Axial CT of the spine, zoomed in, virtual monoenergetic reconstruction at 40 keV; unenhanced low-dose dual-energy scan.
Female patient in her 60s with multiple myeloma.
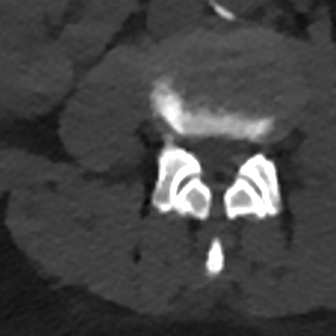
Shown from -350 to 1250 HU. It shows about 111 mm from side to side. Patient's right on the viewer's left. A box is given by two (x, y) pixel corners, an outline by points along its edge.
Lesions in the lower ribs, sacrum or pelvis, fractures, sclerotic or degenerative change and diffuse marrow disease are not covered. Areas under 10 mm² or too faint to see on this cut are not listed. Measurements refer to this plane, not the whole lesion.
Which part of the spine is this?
The slice lies in the lumbar spine.
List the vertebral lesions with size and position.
No focal lytic lesion is marked on this image.